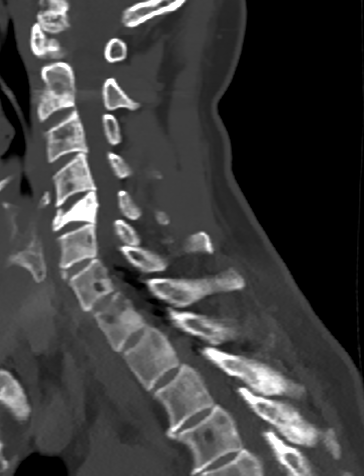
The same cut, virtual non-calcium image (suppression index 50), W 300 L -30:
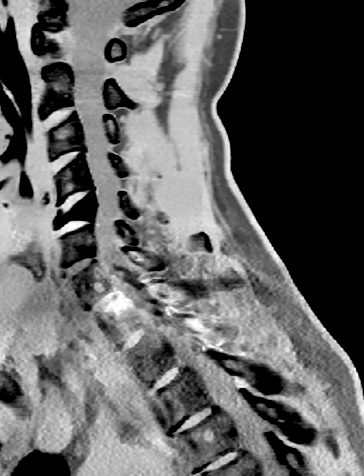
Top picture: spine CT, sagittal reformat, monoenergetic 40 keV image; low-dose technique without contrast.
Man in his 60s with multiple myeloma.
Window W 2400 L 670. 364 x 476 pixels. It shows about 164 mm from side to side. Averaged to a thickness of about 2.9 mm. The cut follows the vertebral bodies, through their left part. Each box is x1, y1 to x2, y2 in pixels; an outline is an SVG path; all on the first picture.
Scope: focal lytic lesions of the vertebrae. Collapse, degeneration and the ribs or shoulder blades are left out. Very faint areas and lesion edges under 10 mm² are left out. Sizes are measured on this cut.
Vertebrae in view: C1 to T5.
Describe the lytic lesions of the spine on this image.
| Finding | Size | Location |
|---|---|---|
| focal lytic lesion | 0.8 x 0.4 cm | x1=55 y1=129 x2=71 y2=139 |